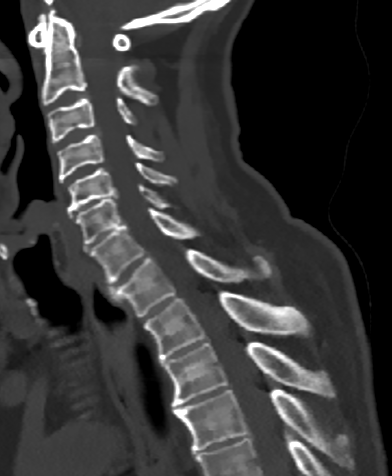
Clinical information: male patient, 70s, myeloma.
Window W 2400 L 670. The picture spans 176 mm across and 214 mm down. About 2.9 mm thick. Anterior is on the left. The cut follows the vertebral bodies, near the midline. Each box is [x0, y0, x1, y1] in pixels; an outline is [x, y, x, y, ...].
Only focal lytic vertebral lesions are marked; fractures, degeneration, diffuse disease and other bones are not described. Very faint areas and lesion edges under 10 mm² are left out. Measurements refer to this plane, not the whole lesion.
Sagittal CT reformat of the spine, monoenergetic 40 keV image; non-contrast, dual-layer spectral CT.
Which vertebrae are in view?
Vertebrae in view: C1 to T5.
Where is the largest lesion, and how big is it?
7 by 4 mm focal osteolytic lesion, at [87, 223, 95, 236].
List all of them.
- 5 by 3 mm focal osteolytic lesion, at [77, 192, 87, 198].
- 7 by 4 mm focal osteolytic lesion, at [87, 223, 95, 236].